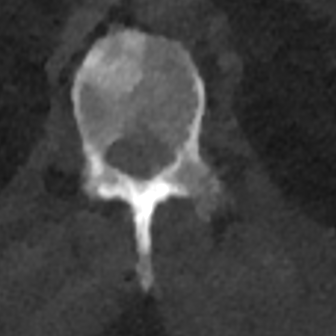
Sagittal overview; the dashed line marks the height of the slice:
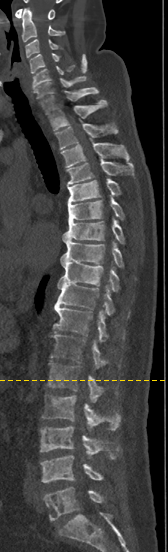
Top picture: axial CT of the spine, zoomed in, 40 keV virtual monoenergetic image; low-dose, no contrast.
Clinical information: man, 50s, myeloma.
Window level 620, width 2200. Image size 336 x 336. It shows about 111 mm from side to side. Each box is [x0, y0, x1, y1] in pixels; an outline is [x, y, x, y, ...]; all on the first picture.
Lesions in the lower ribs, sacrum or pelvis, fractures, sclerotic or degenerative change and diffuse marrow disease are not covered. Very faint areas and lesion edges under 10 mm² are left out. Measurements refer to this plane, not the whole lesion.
This is L1.
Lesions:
No lytic lesion was outlined on this cut.